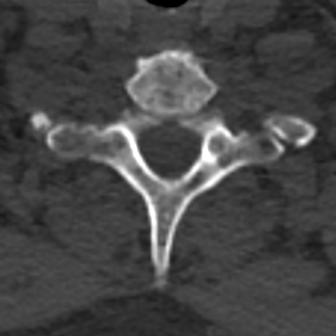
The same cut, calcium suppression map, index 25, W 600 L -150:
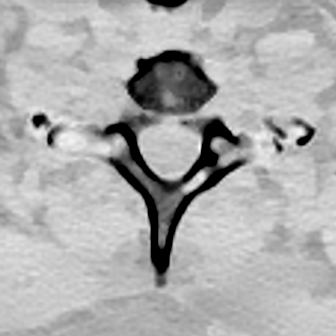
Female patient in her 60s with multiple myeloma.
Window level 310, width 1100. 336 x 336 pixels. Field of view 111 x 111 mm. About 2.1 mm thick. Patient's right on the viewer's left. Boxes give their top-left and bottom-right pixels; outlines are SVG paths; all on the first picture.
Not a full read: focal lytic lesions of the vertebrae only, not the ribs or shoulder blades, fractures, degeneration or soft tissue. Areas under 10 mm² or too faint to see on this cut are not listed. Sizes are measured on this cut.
Top picture: axial CT slice, enlarged on the vertebra, standard (polyenergetic) image; non-contrast, dual-layer spectral CT.
The slice lies in the cervical and thoracic spine.
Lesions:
No lytic lesion was outlined on this cut.